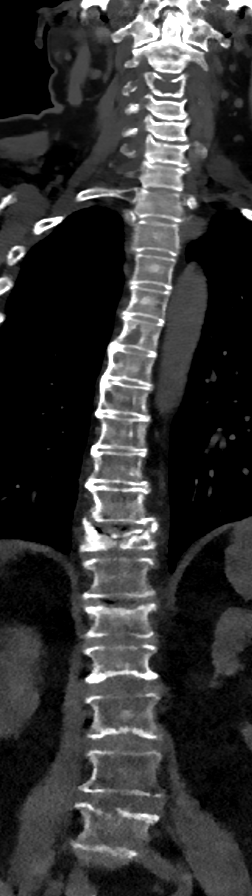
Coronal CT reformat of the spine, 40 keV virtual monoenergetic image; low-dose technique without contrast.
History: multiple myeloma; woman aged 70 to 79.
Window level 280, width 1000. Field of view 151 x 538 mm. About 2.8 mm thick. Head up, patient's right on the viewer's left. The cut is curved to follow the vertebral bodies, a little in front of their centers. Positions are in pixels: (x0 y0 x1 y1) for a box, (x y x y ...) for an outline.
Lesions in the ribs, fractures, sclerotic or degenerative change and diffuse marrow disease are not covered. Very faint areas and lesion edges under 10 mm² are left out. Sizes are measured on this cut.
The image shows C1 to L5.
Lesions:
| Finding | Size | Location |
|---|---|---|
| osteolytic lesion | 17 mm | (153 79 181 92) |
| osteolytic lesion | 14 mm | (123 326 141 344) |
| osteolytic lesion | 9 mm | seen as 2 separate areas, of which the first was measured, (121 396 132 408) and (105 392 113 402) |
| osteolytic lesion | 14 mm | (126 422 138 442) |
| osteolytic lesion | 17 mm | (102 527 129 534) |
| osteolytic lesion | 7 mm | (131 626 142 633) |
| osteolytic lesion | 5 mm | (97 776 104 781) |
| osteolytic lesion | 5 mm | (150 788 157 794) |